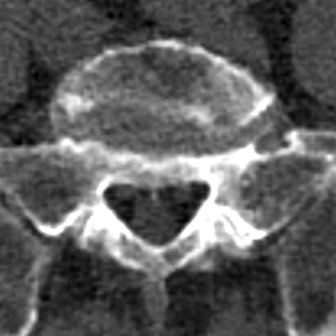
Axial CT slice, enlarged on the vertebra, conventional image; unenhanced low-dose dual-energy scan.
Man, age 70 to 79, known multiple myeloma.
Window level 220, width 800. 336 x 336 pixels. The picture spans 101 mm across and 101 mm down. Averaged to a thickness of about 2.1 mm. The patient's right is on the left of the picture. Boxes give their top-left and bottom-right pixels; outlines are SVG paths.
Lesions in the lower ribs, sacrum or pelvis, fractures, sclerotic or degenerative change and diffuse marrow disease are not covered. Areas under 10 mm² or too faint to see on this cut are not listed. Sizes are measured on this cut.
Region: lumbar spine.
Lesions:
5 mm lytic lesion, at x1=142 y1=54 x2=154 y2=69.